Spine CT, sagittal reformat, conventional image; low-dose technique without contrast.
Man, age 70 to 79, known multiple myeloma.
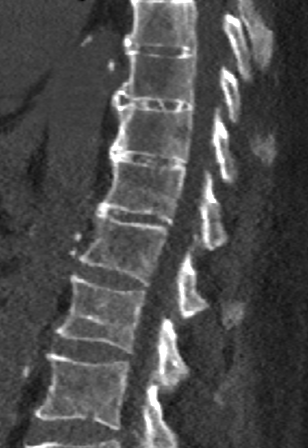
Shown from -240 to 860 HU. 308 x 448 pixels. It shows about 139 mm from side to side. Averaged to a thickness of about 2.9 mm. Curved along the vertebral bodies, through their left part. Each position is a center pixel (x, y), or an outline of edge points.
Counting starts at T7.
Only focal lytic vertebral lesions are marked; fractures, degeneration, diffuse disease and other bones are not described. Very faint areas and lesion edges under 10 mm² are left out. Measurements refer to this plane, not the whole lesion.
The image shows T7 to L3.
Spine lesions on this image:
| Finding | Size | Location |
|---|---|---|
| focal lytic lesion | 22 x 15 mm | center (153, 76) |
| focal lytic lesion | 18 x 12 mm | center (144, 133) |
| focal lytic lesion | 7 x 5 mm | center (182, 131) |
| focal lytic lesion | 12 x 7 mm | center (134, 176) |